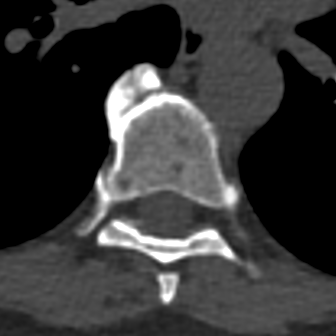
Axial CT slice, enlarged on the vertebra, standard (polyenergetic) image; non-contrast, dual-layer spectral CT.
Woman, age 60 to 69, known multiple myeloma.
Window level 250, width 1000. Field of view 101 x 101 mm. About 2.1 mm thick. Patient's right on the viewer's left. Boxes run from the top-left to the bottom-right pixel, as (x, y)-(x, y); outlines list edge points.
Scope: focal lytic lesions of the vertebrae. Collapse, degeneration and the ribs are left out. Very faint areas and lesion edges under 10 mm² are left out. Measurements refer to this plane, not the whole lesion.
Thoracic spine.
Vertebra: (98, 67)-(233, 261).
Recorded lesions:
Focal lytic lesion, 5 x 4 mm, at (117, 177)-(132, 189). Focal lytic lesion, 4 x 3 mm, at (176, 138)-(188, 149).
Total: two focal lytic lesions.